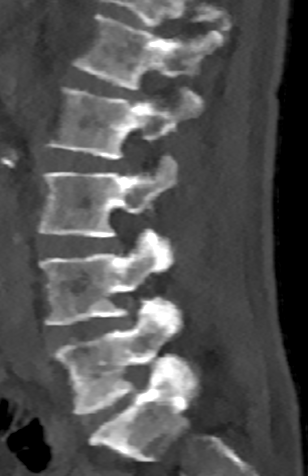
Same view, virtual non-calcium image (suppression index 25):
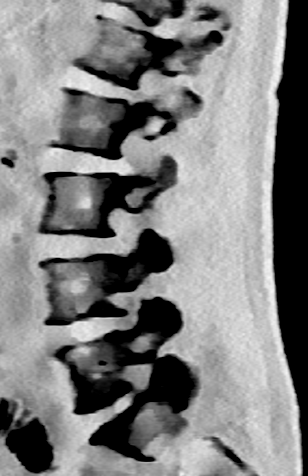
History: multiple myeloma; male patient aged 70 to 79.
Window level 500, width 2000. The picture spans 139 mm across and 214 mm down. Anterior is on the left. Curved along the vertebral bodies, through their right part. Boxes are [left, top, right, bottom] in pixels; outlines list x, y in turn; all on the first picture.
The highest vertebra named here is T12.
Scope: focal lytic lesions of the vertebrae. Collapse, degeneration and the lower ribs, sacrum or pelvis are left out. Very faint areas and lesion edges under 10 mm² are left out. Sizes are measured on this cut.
Top picture: spine CT, sagittal reformat, monoenergetic 40 keV image; low-dose technique without contrast.
Vertebrae in view: T12 to L5.
Findings:
9 x 6 mm lytic lesion, at [147, 117, 163, 132].
7 x 6 mm lytic lesion, at [75, 196, 90, 208].
14 x 9 mm lytic lesion, outline [80, 269, 83, 269, 87, 274, 86, 277, 90, 282, 78, 295, 74, 294, 69, 287, 65, 289, 60, 287, 61, 282, 79, 278, 82, 275].
8 x 4 mm lytic lesion, at [73, 347, 90, 357].